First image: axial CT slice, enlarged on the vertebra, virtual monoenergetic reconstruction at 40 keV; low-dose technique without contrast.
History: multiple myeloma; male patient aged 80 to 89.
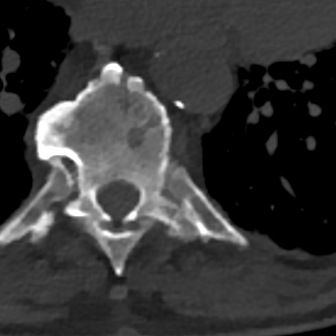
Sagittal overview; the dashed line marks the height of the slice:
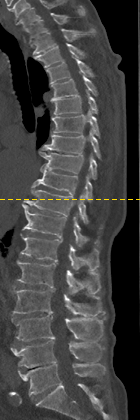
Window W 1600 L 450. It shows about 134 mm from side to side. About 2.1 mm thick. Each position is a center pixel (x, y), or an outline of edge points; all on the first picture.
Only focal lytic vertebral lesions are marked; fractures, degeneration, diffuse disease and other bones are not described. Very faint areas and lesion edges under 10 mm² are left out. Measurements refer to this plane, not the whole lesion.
Levels in the slice: T9 and T10.
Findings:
Lytic lesion, 0.6 x 0.5 cm, at center (123, 103). Lytic lesion, 1.6 x 0.7 cm, outline (151, 118) (157, 119) (158, 124) (148, 127) (141, 143) (132, 148) (127, 140) (130, 129) (144, 127).
In all, two lytic lesions on this image. The largest measures 1.6 x 0.7 cm.